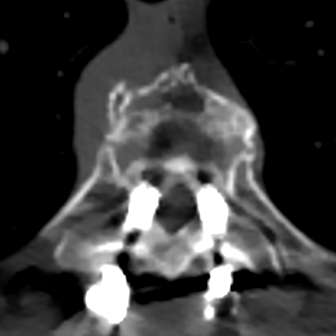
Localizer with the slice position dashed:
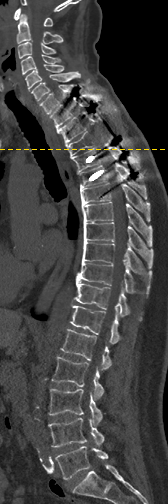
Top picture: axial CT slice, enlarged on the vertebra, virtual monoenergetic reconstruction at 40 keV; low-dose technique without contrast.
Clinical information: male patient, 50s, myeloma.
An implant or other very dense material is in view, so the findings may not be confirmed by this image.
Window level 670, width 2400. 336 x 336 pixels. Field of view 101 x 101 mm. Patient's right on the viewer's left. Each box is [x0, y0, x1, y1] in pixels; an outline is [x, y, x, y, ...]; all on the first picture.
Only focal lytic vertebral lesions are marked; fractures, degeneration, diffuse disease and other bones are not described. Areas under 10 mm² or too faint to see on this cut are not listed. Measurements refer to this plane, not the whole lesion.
The slice cuts parts of T3 and T4.
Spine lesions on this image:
| Label | Size on this cut | Position |
|---|---|---|
| focal osteolytic lesion | 10 x 6 mm | [171, 90, 203, 111] |